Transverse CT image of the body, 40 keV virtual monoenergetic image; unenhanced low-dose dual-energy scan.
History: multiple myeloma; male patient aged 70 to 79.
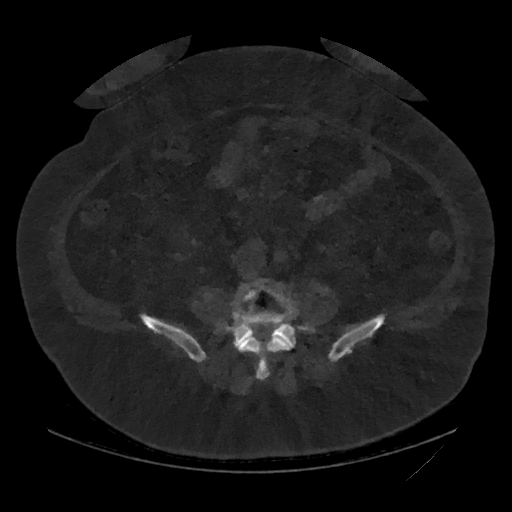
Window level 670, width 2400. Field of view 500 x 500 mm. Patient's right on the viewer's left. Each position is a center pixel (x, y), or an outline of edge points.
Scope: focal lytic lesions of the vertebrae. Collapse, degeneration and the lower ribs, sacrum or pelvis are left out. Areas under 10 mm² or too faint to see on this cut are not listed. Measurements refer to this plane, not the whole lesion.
Lumbar spine.
The slice cuts parts of L4 and L5.
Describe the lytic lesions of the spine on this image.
No lytic lesion was outlined on this cut.